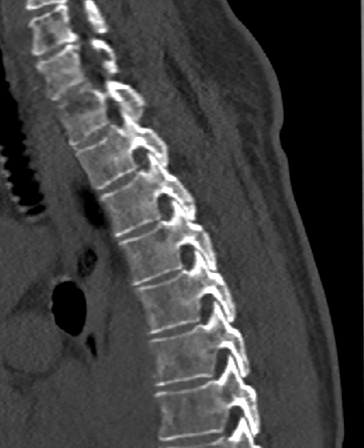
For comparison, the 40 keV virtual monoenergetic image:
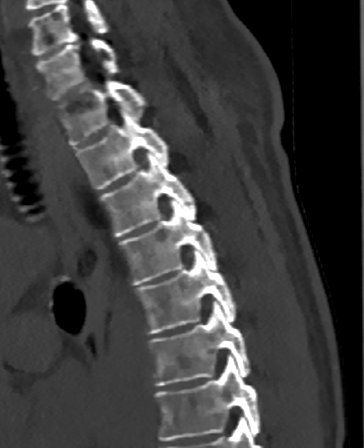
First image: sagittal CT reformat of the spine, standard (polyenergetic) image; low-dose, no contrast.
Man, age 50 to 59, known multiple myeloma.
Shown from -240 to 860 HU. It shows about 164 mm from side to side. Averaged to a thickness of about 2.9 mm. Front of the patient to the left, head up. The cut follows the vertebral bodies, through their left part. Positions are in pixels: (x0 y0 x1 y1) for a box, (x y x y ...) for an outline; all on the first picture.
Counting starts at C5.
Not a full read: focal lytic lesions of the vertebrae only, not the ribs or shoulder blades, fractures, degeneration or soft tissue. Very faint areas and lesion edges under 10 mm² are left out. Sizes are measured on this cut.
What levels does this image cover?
Levels shown: C5 to T8.
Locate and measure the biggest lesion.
Lytic lesion, 14 x 8 mm, at (155 295 172 324); about 110 HU inside.
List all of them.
- Lytic lesion, 10 x 5 mm, at (43 25 53 45).
- Lytic lesion, 4 x 3 mm, at (52 13 59 20).
- Lytic lesion, 12 x 6 mm, at (67 101 93 113).
- Lytic lesion, 6 x 4 mm, at (156 228 165 241).
- Lytic lesion, 14 x 8 mm, at (155 295 172 324); about 110 HU inside.
- Lytic lesion, 7 x 6 mm, at (177 355 189 368).
- Lytic lesion, 6 x 3 mm, at (189 397 196 408).